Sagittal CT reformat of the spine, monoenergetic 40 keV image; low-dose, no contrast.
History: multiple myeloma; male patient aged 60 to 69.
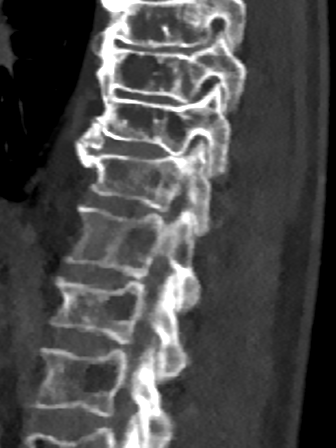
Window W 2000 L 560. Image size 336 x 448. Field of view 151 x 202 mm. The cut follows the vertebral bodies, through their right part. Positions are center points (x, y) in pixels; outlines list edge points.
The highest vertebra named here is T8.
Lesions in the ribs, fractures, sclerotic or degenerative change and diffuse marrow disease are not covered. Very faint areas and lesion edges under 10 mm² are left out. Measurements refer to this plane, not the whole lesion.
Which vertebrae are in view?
The image shows T8 to L3.
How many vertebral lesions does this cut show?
Nine focal lytic lesions.
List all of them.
- Focal lytic lesion, 35 x 15 mm, outline (144, 6) (147, 9) (145, 14) (147, 19) (154, 7) (173, 8) (174, 16) (177, 19) (184, 20) (195, 30) (202, 29) (205, 33) (197, 35) (195, 40) (187, 42) (180, 32) (171, 32) (168, 26) (163, 24) (161, 26) (162, 39) (138, 38) (131, 33) (128, 21).
- Focal lytic lesion, 26 x 16 mm, seen as 2 separate areas, of which the first was measured, outline (130, 54) (140, 57) (152, 56) (158, 63) (170, 67) (175, 78) (169, 88) (154, 87) (155, 83) (151, 79) (141, 88) (132, 88) (125, 84) (120, 77) (120, 65) and center (185, 78).
- Focal lytic lesion, 32 x 14 mm, seen as 2 separate areas, of which the first was measured, outline (124, 104) (158, 109) (165, 113) (173, 112) (187, 126) (184, 136) (180, 142) (175, 142) (166, 130) (168, 116) (164, 115) (159, 118) (156, 112) (152, 113) (150, 128) (156, 130) (158, 134) (149, 136) (140, 127) (139, 130) (136, 130) (127, 118) (121, 117) (118, 113) (118, 110) and center (194, 119).
- Focal lytic lesion, 11 x 9 mm, seen as 2 separate areas, of which the first was measured, center (116, 170) and outline (152, 169) (161, 174) (161, 179) (154, 187) (146, 188) (145, 191) (150, 196) (147, 197) (144, 194) (136, 193) (138, 184).
- Focal lytic lesion, 21 x 13 mm, seen as 2 separate areas, of which the first was measured, center (136, 247) and center (109, 233).
- Focal lytic lesion, 12 x 6 mm, at center (79, 308).
- Focal lytic lesion, 15 x 12 mm, at center (119, 306).
- Focal lytic lesion, 23 x 13 mm, at center (90, 377).
- Focal lytic lesion, partly visible, at center (47, 443).